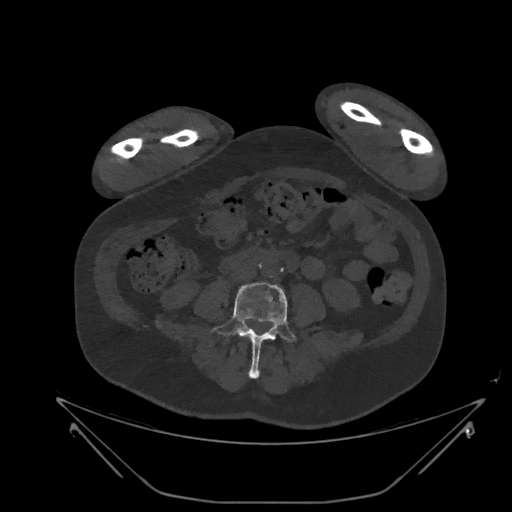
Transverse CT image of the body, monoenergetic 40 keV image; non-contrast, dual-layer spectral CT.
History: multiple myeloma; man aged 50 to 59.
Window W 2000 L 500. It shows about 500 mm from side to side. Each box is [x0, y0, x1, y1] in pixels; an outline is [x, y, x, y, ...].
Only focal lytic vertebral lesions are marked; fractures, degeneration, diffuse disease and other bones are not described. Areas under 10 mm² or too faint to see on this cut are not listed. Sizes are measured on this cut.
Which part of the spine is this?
Region: lumbar spine.
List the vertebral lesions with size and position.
- 2.5 x 1.0 cm focal lytic lesion, in 3 parts (size of the first), [263, 285, 279, 305], [279, 308, 283, 313] and [273, 314, 278, 316].